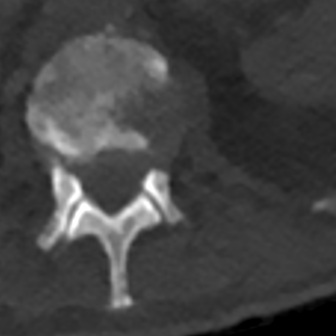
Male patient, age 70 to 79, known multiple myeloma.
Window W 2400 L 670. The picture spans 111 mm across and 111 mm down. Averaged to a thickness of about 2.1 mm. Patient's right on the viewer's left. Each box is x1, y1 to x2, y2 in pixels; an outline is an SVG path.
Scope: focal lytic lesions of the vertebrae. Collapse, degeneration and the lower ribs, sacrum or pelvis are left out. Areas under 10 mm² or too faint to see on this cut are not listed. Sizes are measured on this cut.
Spine CT, axial close-up, monoenergetic 40 keV image; unenhanced low-dose dual-energy scan.
The slice lies in the lumbar spine.
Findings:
No lytic lesion was outlined on this cut.